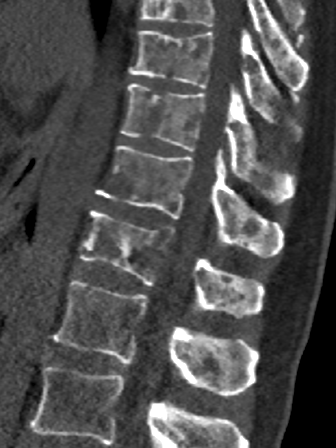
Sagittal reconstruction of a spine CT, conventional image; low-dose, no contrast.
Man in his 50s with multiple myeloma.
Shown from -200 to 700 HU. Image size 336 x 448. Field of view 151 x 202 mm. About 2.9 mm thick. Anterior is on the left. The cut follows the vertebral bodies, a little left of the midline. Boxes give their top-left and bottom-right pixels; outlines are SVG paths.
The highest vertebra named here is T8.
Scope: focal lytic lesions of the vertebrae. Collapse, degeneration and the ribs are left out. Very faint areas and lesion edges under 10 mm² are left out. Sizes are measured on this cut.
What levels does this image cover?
Vertebrae in view: T8 to L2.
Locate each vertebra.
T8: x1=141 y1=0 x2=307 y2=91; T9: x1=130 y1=31 x2=297 y2=118; T10: x1=121 y1=84 x2=294 y2=202; T11: x1=95 y1=146 x2=283 y2=256; T12: x1=80 y1=210 x2=264 y2=316; L1: x1=54 y1=280 x2=257 y2=394; L2: x1=30 y1=368 x2=248 y2=447
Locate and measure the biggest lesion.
2.3 x 1.5 cm focal lytic lesion, outline M160 231H168V233L158 247L164 254L161 259L156 260L159 263L157 264L159 266L158 269H137L139 266L137 262L131 263L128 261V258L132 253V248L135 247L139 249L143 245H150Z.
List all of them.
0.8 x 0.6 cm focal lytic lesion, at x1=171 y1=3 x2=185 y2=19.
1.1 x 0.6 cm focal lytic lesion, in 3 parts (size of the first), x1=187 y1=39 x2=208 y2=58, x1=158 y1=42 x2=174 y2=50 and x1=167 y1=70 x2=173 y2=78.
1.8 x 1.0 cm focal lytic lesion, outline M160 100L164 102L161 112L163 116L157 126V131L151 135L141 134L137 131L139 127V118L146 117L150 112L149 108L158 105Z.
1.0 x 0.5 cm focal lytic lesion, at x1=183 y1=114 x2=201 y2=130.
1.4 x 1.1 cm focal lytic lesion, in 2 parts (size of the first), x1=103 y1=173 x2=133 y2=198 and x1=140 y1=195 x2=151 y2=201.
0.5 x 0.4 cm focal lytic lesion, at x1=167 y1=202 x2=177 y2=211.
1.9 x 1.4 cm focal lytic lesion, at x1=89 y1=223 x2=120 y2=257.
2.3 x 1.5 cm focal lytic lesion, outline M160 231H168V233L158 247L164 254L161 259L156 260L159 263L157 264L159 266L158 269H137L139 266L137 262L131 263L128 261V258L132 253V248L135 247L139 249L143 245H150Z.
0.7 x 0.4 cm focal lytic lesion, at x1=119 y1=315 x2=128 y2=328.
1.0 x 0.4 cm focal lytic lesion, at x1=184 y1=428 x2=198 y2=445.